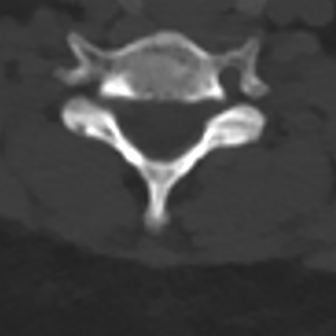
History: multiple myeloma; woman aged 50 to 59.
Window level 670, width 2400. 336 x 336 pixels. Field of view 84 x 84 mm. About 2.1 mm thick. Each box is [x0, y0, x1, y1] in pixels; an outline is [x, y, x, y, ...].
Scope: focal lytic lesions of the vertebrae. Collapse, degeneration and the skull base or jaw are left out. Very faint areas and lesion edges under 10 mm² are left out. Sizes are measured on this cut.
Axial CT of the spine, zoomed in, virtual monoenergetic reconstruction at 40 keV; low-dose, no contrast.
Region: cervical spine.
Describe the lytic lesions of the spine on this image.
No focal lytic lesion is marked on this image.